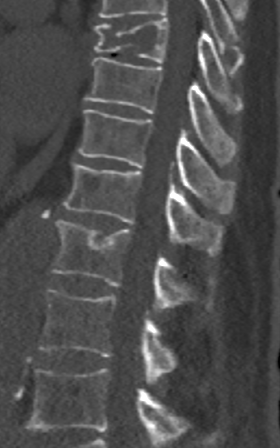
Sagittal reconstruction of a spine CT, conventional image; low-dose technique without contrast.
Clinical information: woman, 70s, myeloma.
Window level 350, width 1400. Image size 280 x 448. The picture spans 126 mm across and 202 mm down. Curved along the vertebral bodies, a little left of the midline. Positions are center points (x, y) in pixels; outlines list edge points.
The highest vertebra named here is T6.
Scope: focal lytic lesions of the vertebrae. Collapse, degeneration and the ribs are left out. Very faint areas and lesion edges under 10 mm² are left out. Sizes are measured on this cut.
Levels shown: T6 to L3.
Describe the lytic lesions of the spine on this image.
| Label | Size on this cut | Position |
|---|---|---|
| focal osteolytic lesion | 26 by 12 mm | center (129, 39) |
| focal osteolytic lesion | 11 by 7 mm | center (129, 76) |
| focal osteolytic lesion | 4 by 3 mm | center (97, 138) |
| focal osteolytic lesion | 7 by 3 mm | center (141, 134) |
| focal osteolytic lesion | 6 by 4 mm | center (76, 200) |
| focal osteolytic lesion | 9 by 8 mm | center (91, 182) |
| focal osteolytic lesion | 12 by 8 mm | center (74, 257) |